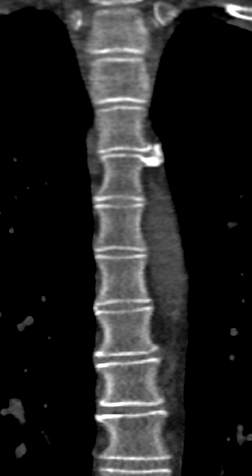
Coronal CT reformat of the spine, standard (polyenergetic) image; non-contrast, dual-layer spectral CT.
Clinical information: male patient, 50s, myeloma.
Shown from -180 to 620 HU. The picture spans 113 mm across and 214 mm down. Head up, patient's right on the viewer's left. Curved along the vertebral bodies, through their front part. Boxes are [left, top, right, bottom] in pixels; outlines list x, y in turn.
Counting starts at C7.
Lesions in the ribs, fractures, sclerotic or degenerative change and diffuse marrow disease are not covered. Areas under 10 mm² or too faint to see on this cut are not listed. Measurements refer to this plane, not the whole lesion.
Levels shown: C7 to T10.
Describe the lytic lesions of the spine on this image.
| Finding | Size | Location |
|---|---|---|
| osteolytic lesion | 12 x 7 mm | [121, 383, 144, 398] |